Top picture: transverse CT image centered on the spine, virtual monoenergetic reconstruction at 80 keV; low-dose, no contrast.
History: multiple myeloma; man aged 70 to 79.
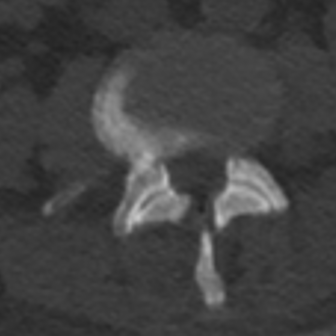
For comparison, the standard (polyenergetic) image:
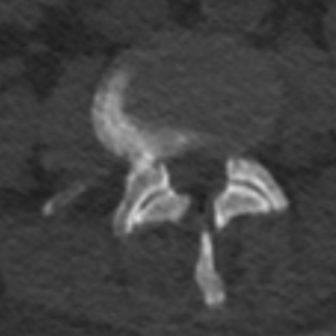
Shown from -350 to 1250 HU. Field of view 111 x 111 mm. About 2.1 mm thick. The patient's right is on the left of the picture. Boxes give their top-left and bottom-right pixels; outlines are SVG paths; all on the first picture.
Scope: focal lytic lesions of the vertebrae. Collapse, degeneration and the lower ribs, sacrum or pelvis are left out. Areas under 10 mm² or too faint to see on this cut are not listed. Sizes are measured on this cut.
Region: lumbar spine.
Recorded lesions:
No lytic lesion is recorded on this cut.